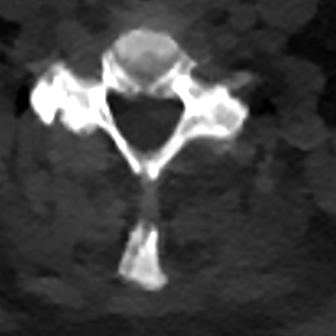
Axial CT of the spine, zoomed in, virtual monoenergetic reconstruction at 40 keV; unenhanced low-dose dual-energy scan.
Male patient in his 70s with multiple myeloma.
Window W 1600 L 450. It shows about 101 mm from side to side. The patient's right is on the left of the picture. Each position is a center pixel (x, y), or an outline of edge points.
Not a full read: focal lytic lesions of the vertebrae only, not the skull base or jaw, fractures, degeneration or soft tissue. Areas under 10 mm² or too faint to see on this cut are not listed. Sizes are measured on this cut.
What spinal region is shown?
Cervical spine.
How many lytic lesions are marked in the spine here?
No lytic lesion is recorded on this cut.